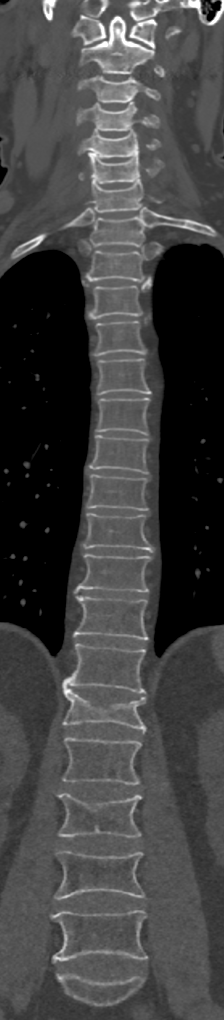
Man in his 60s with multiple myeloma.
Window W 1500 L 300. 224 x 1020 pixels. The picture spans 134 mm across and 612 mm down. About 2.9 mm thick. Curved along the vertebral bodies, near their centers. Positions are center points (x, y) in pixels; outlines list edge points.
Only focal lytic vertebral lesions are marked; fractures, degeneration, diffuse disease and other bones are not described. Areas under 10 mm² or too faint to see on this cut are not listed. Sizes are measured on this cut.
Spine CT, coronal reformat, standard (polyenergetic) image; low-dose technique without contrast.
The image shows C1 to L5.
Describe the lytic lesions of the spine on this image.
Focal osteolytic lesion, 0.6 x 0.4 cm, at center (134, 224). 0.5 x 0.3 cm focal osteolytic lesion, at center (77, 751). Focal osteolytic lesion, 0.5 x 0.3 cm, at center (112, 772). Focal osteolytic lesion, 1.1 x 0.7 cm, at center (108, 824). Focal osteolytic lesion, 1.6 x 0.8 cm, at center (73, 877).
Summary: five focal osteolytic lesions. The largest measures 1.6 x 0.8 cm.